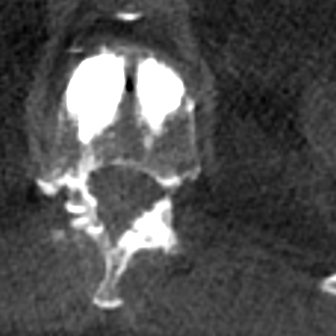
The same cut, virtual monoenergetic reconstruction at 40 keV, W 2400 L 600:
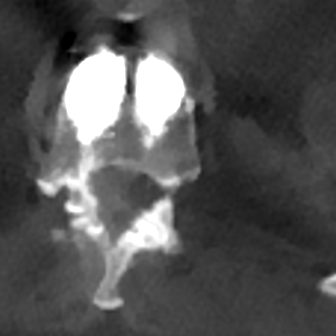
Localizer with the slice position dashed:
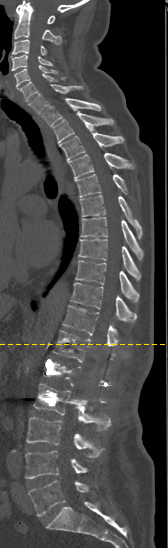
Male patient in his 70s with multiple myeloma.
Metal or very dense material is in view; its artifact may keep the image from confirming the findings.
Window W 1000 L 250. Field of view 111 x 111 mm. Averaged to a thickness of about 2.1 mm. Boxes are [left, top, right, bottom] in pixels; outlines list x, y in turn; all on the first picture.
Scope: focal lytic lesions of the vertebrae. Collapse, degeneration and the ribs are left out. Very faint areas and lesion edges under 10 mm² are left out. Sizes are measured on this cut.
First image: axial CT slice, enlarged on the vertebra, standard (polyenergetic) image; unenhanced low-dose dual-energy scan.
The slice cuts parts of T11 and T12.
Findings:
No focal lytic lesion is marked on this image.